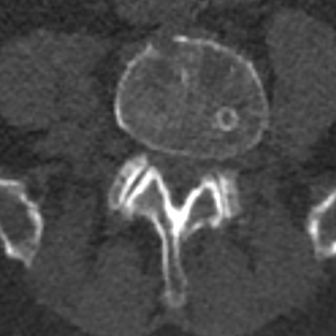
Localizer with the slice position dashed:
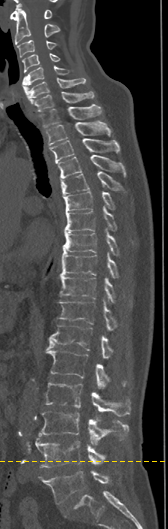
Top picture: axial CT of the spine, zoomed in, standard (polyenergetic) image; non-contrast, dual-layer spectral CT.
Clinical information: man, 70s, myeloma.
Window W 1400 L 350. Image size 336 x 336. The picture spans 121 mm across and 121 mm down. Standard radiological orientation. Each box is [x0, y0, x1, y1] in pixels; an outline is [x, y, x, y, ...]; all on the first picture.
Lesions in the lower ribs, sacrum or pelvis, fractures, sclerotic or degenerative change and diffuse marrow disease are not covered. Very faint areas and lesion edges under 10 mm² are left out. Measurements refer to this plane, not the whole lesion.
The slice cuts parts of L4 and L5.
L4 lies at [114, 36, 270, 306].
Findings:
Focal lytic lesion, 20 x 11 mm, outline [155, 60, 166, 61, 176, 77, 165, 85, 166, 92, 159, 95, 164, 99, 164, 110, 157, 114, 155, 113, 157, 97, 152, 94, 150, 88, 144, 86, 146, 71]. Focal lytic lesion, 7 x 5 mm, at [160, 39, 178, 54]. 16 x 10 mm focal lytic lesion, seen as 4 separate areas, of which the first was measured, outline [207, 50, 219, 52, 224, 58, 229, 59, 229, 70, 221, 84, 221, 89, 217, 92, 207, 89, 201, 83, 199, 76, 203, 64, 203, 55], outline [181, 128, 187, 128, 193, 138, 188, 146, 177, 149, 174, 146, 175, 139, 171, 132], [212, 131, 238, 146] and [248, 117, 259, 134].
Total: three focal lytic lesions. The largest measures 20 x 11 mm.